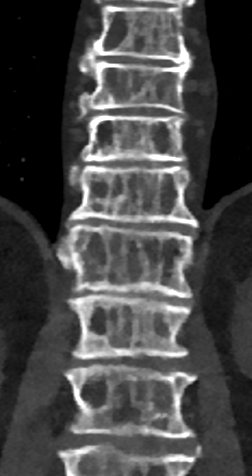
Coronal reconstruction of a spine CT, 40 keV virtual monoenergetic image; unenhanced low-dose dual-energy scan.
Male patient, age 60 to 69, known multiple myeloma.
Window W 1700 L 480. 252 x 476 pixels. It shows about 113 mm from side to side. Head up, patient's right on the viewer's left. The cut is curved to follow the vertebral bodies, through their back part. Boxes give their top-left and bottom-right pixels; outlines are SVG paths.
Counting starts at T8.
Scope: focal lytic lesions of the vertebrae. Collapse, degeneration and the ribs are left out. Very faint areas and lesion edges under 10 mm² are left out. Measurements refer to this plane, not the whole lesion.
The image shows T8 to L3.
Findings:
Osteolytic lesion, 18 by 10 mm, seen as 3 separate areas, of which the first was measured, x1=104 y1=12 x2=128 y2=48, x1=134 y1=36 x2=144 y2=50 and x1=167 y1=19 x2=181 y2=32.
Osteolytic lesion, 16 by 10 mm, seen as 3 separate areas, of which the first was measured, x1=106 y1=68 x2=128 y2=99, x1=156 y1=73 x2=172 y2=100 and x1=131 y1=71 x2=142 y2=90.
Osteolytic lesion, 14 by 8 mm, seen as 2 separate areas, of which the first was measured, x1=152 y1=122 x2=171 y2=152 and outline M102 122H109L113 129L120 131L112 134V142L110 144L98 147L95 152H92L93 146L97 141L98 125Z.
Osteolytic lesion, 18 by 8 mm, seen as 3 separate areas, of which the first was measured, x1=160 y1=174 x2=177 y2=213, x1=88 y1=177 x2=121 y2=197 and x1=92 y1=203 x2=102 y2=211.
Osteolytic lesion, 8 by 4 mm, at x1=128 y1=174 x2=136 y2=192.
Osteolytic lesion, 7 by 3 mm, at x1=76 y1=233 x2=83 y2=247.
Osteolytic lesion, 23 by 12 mm, at x1=80 y1=233 x2=107 y2=282.
Osteolytic lesion, 5 by 3 mm, at x1=108 y1=272 x2=115 y2=282.
Osteolytic lesion, 9 by 4 mm, at x1=111 y1=234 x2=120 y2=253.
Osteolytic lesion, 6 by 4 mm, at x1=128 y1=241 x2=138 y2=254.
Osteolytic lesion, 23 by 16 mm, outline M171 239L176 240L179 245L180 254L173 257L172 267L169 270L171 273V283L161 284L165 263L159 261L156 264H152L143 248L142 242L157 240L159 242L157 248L161 250L163 243Z.
Osteolytic lesion, 13 by 8 mm, seen as 2 separate areas, of which the first was measured, x1=90 y1=307 x2=107 y2=334 and x1=108 y1=308 x2=117 y2=323.
Osteolytic lesion, 10 by 6 mm, at x1=154 y1=315 x2=168 y2=335.
Osteolytic lesion, 14 by 12 mm, at x1=80 y1=377 x2=106 y2=406.
Osteolytic lesion, 20 by 12 mm, seen as 3 separate areas, of which the first was measured, x1=113 y1=383 x2=140 y2=424, x1=154 y1=382 x2=170 y2=411 and x1=152 y1=418 x2=166 y2=429.
Osteolytic lesion, partly visible, seen as 3 separate areas, x1=147 y1=463 x2=166 y2=475, x1=80 y1=455 x2=93 y2=473 and x1=132 y1=470 x2=142 y2=475.